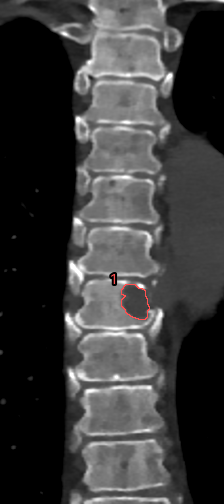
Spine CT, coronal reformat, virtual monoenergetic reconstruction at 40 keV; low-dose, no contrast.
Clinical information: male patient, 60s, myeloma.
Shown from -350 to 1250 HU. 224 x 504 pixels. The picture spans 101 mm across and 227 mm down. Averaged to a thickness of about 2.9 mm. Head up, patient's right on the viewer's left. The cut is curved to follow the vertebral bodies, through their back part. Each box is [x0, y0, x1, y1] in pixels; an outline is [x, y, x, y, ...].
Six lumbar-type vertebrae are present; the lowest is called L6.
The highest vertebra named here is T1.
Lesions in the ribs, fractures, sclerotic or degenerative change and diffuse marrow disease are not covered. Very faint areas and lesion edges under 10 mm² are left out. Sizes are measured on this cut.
Levels shown: T1 to T11.
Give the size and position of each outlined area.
1. 1.7 x 1.1 cm focal lytic lesion, at [122, 285, 148, 318].